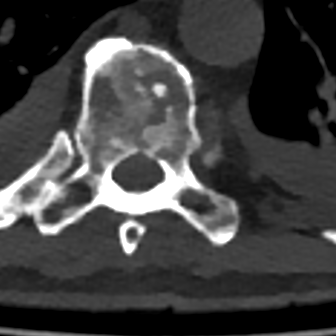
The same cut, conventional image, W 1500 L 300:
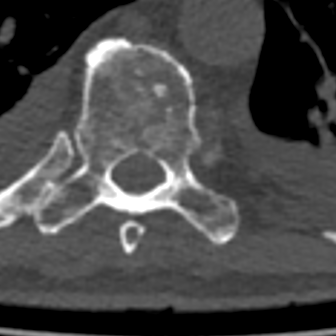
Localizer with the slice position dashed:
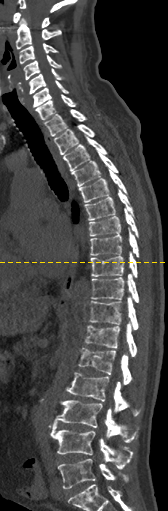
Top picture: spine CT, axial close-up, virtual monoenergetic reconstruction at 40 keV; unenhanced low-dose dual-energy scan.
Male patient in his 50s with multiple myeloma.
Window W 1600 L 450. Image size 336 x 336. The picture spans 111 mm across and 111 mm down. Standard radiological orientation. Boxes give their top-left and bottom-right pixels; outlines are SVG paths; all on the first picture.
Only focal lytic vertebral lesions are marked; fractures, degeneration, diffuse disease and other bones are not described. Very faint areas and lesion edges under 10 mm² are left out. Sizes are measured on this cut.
The slice cuts parts of T8 and T9.
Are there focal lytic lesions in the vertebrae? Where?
Focal osteolytic lesion, 19 x 15 mm, in 3 parts (size of the first), outline M153 71H170L179 77L188 98V106L179 113L173 105H167L165 118L151 125L147 120L155 108V97L169 95V89L163 81H154L150 87L141 84V77Z, x1=89 y1=77 x2=119 y2=118 and x1=158 y1=140 x2=185 y2=162.
Total: one focal osteolytic lesion.